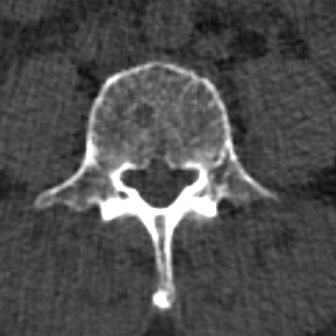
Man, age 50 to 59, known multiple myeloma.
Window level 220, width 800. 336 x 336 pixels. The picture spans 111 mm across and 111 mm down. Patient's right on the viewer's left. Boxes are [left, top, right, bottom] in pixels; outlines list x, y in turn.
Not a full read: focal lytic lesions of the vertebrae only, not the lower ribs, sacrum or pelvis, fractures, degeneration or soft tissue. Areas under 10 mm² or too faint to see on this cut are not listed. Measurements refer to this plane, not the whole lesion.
Axial CT of the spine, zoomed in, conventional reconstruction; low-dose, no contrast.
Lumbar spine.
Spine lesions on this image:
8 x 7 mm lytic lesion, at [133, 103, 153, 127]; mean about 40 HU.